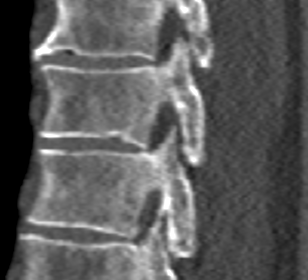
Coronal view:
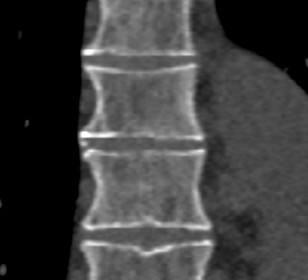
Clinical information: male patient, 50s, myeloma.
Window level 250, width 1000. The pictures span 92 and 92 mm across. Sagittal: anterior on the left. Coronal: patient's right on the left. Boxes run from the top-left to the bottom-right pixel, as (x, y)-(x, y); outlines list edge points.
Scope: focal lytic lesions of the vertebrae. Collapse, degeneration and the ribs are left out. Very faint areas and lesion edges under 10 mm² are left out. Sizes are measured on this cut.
Two enlarged CT reformats of a vertebra, sagittal then coronal, conventional image; non-contrast, dual-layer spectral CT.
The pictures show the thoracic spine.
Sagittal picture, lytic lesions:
0.7 x 0.6 cm osteolytic lesion, outline (91, 24) (101, 28) (108, 37) (107, 42) (101, 42) (95, 48) (91, 46).
1.0 x 0.6 cm osteolytic lesion, outline (72, 96) (77, 96) (86, 108) (76, 128) (70, 128) (66, 123) (66, 103).
0.9 x 0.6 cm osteolytic lesion, outline (67, 155) (77, 160) (77, 172) (67, 184) (64, 184) (63, 175) (57, 170) (57, 162).
Partly shown osteolytic lesion, outline (57, 252) (61, 252) (65, 257) (65, 279) (50, 279) (51, 254).
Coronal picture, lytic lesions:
- 0.9 x 0.5 cm osteolytic lesion, outline (165, 21) (168, 24) (170, 21) (175, 22) (175, 32) (162, 48) (158, 43) (158, 29).
- 1.1 x 0.5 cm osteolytic lesion, outline (109, 96) (116, 96) (123, 105) (123, 123) (117, 130) (109, 128) (109, 116) (106, 112) (106, 98).
- 0.8 x 0.6 cm osteolytic lesion, outline (106, 157) (112, 162) (116, 158) (122, 158) (127, 162) (123, 169) (125, 177) (122, 178) (119, 174) (115, 177) (106, 168).
- 0.7 x 0.3 cm osteolytic lesion, at (164, 198)-(175, 219).
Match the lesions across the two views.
Sagittal (66, 96)-(86, 128) matches coronal (106, 96)-(123, 130); AP 6 mm, transverse 5 mm, craniocaudal 10 mm.
Sagittal (57, 155)-(77, 184) matches coronal (106, 157)-(127, 178); AP 6 mm, transverse 6 mm, craniocaudal 9 mm.